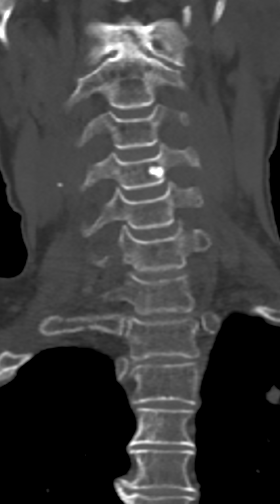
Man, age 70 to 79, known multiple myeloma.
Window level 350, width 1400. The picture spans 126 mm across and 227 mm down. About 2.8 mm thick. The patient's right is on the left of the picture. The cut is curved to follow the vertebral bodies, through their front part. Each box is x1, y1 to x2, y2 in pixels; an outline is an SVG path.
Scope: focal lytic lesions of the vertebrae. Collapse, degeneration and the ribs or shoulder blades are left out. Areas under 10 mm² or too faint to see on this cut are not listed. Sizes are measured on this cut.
Coronal CT reformat of the spine, conventional image; non-contrast, dual-layer spectral CT.
The image shows C1 to T5.
Spine lesions on this image:
Focal lytic lesion, 0.5 x 0.3 cm, at x1=105 y1=72 x2=115 y2=80. Focal lytic lesion, 1.1 x 0.3 cm, seen as 2 separate areas, of which the first was measured, x1=118 y1=79 x2=142 y2=85 and x1=120 y1=66 x2=135 y2=76.
Total: two focal lytic lesions. Largest: 1.1 x 0.3 cm.